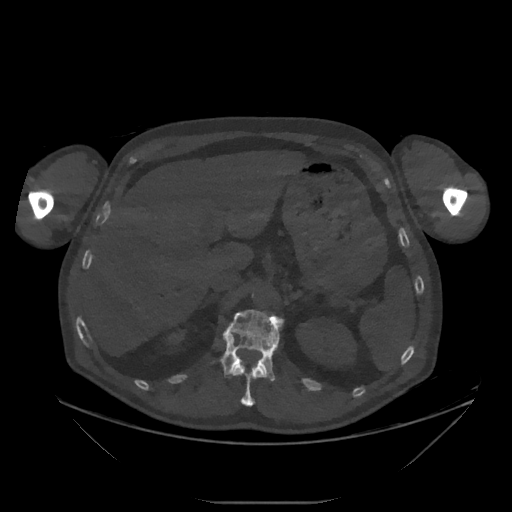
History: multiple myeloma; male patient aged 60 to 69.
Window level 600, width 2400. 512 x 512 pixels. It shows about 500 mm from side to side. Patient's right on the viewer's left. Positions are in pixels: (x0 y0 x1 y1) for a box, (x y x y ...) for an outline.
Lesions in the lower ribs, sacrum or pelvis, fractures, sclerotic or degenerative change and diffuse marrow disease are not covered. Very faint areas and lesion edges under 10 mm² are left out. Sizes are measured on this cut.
CT, axial slice, full field of view, virtual monoenergetic reconstruction at 40 keV; low-dose, no contrast.
Region: thoracic and lumbar spine.
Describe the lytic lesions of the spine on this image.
8 x 5 mm osteolytic lesion, at (226 358 230 365).
15 x 8 mm osteolytic lesion, in 2 parts (size of the first), (231 332 240 346) and (241 336 246 344).
16 x 8 mm osteolytic lesion, at (237 314 251 322).
11 x 8 mm osteolytic lesion, at (264 322 271 332).